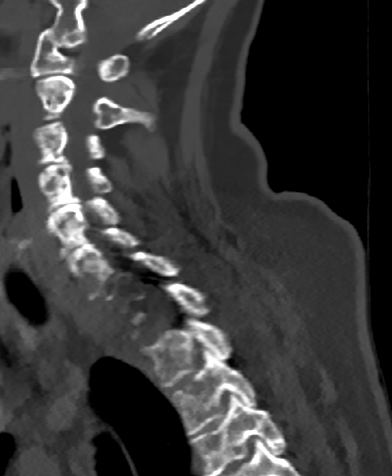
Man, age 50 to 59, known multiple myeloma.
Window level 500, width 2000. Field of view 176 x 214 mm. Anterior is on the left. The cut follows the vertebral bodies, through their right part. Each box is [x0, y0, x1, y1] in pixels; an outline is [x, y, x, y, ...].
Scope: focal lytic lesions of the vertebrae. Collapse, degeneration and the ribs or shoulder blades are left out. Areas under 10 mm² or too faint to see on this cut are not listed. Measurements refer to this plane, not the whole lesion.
Sagittal CT reformat of the spine, virtual monoenergetic reconstruction at 40 keV; low-dose technique without contrast.
Vertebrae in view: C1 to T5.
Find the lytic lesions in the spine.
6 mm lytic lesion, at [46, 179, 53, 190]. Lytic lesion, 61 mm, outline [115, 270, 120, 270, 116, 276, 130, 276, 158, 289, 177, 313, 172, 322, 175, 328, 161, 333, 152, 344, 137, 343, 153, 362, 159, 385, 124, 359, 107, 354, 83, 334, 74, 318, 75, 306, 70, 303, 75, 300, 66, 289, 77, 287, 83, 273, 105, 282]. Lytic lesion, 18 mm, outline [208, 372, 212, 372, 213, 375, 218, 376, 220, 382, 212, 387, 212, 394, 209, 395, 205, 401, 202, 400, 205, 390, 202, 390, 199, 393, 183, 392, 191, 383, 203, 381]. Lytic lesion, 9 mm, seen as 2 separate areas, of which the first was measured, [206, 434, 219, 450] and [233, 447, 240, 454].
Total: four lytic lesions. Largest: 61 mm.